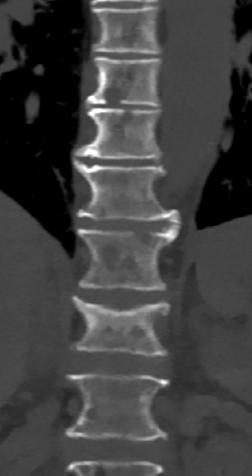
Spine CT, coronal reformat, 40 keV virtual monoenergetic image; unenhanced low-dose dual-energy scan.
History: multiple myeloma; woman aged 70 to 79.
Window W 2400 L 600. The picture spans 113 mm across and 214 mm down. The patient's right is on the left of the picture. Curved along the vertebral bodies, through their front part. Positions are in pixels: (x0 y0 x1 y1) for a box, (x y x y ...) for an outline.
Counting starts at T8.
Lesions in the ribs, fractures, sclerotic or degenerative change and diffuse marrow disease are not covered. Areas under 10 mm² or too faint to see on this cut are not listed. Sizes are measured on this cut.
Vertebrae in view: T8 to L3.
Spine lesions on this image:
1.2 x 0.7 cm focal lytic lesion, at (121 20 138 44).
1.1 x 0.9 cm focal lytic lesion, in 2 parts (size of the first), (105 81 124 105) and (114 68 135 83).
1.3 x 0.7 cm focal lytic lesion, at (110 112 132 138).
1.2 x 0.7 cm focal lytic lesion, in 2 parts (size of the first), (103 246 117 270) and (122 255 135 270).
0.7 x 0.4 cm focal lytic lesion, at (136 235 150 243).
0.6 x 0.4 cm focal lytic lesion, in 2 parts (size of the first), (131 327 143 336) and (151 313 161 321).
0.6 x 0.5 cm focal lytic lesion, at (88 407 98 419).
Partly shown focal lytic lesion, at (94 466 106 475).